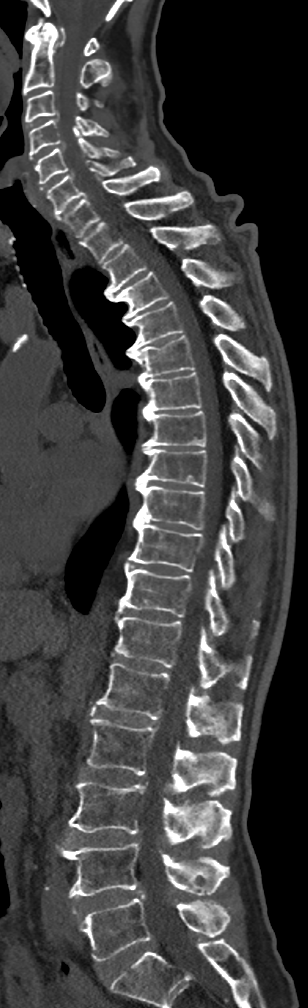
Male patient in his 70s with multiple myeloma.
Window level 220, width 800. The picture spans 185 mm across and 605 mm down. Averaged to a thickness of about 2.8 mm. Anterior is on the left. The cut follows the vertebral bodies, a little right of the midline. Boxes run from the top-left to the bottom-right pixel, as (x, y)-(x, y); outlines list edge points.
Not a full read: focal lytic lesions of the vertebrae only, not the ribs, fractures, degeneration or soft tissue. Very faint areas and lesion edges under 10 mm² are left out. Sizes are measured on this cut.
Spine CT, sagittal reformat, conventional reconstruction; unenhanced low-dose dual-energy scan.
Vertebrae in view: C1 to L5.
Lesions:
| Finding | Size | Location |
|---|---|---|
| lytic lesion | 15 x 8 mm, attenuation near 30 HU | (35, 58)-(48, 81) |
| lytic lesion | 11 x 9 mm, attenuation near 60 HU | (41, 125)-(57, 141) |
| lytic lesion | 7 x 5 mm | (62, 184)-(72, 192) |
| lytic lesion | 10 x 8 mm, attenuation near 40 HU | (77, 206)-(92, 220) |
| lytic lesion | 12 x 7 mm, attenuation near 40 HU | (165, 457)-(178, 476) |
| lytic lesion | 9 x 8 mm, attenuation near 50 HU | in 2 parts (size of the first), (145, 529)-(158, 543) and (143, 548)-(153, 556) |
| lytic lesion | 9 x 7 mm, attenuation near 50 HU | (123, 626)-(136, 638) |
| lytic lesion | 18 x 9 mm, attenuation near 50 HU | (124, 792)-(139, 820) |
| lytic lesion | 6 x 5 mm | (197, 876)-(204, 885) |